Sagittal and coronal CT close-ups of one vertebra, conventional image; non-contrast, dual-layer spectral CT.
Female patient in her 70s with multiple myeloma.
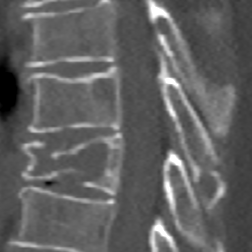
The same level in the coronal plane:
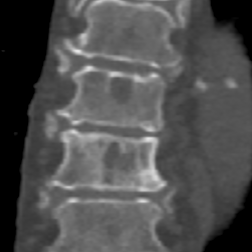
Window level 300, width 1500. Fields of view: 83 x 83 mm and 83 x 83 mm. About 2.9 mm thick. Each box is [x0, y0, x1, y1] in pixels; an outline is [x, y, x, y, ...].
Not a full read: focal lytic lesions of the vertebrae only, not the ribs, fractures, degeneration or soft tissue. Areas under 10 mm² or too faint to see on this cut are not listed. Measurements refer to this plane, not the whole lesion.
Thoracic spine.
The pictures are centered on T7. Also in view: T6, T8 and T9.
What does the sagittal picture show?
| Finding | Size | Location |
|---|---|---|
| lytic lesion | 11 by 7 mm, about 70 HU inside | [93, 78, 115, 110] |
| lytic lesion | 25 by 12 mm, about 50 HU inside | [34, 144, 107, 181] |
| lytic lesion | 6 by 4 mm | [37, 204, 50, 221] |
| lytic lesion | 11 by 7 mm, about 90 HU inside | [54, 200, 85, 221] |
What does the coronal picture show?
| Finding | Size | Location |
|---|---|---|
| lytic lesion | 9 by 7 mm, about 40 HU inside | [111, 77, 131, 103] |
| lytic lesion | 11 by 8 mm, about 80 HU inside | [105, 143, 130, 169] |
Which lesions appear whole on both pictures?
The lesion at [93, 78, 115, 110] (sagittal) is the one at [111, 77, 131, 103] (coronal): 7 mm front to back, 7 mm side to side, 11 mm tall.
The lesion at [34, 144, 107, 181] (sagittal) is the one at [105, 143, 130, 169] (coronal): 24 mm front to back, 8 mm side to side, 12 mm tall.